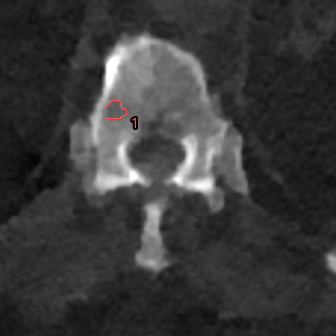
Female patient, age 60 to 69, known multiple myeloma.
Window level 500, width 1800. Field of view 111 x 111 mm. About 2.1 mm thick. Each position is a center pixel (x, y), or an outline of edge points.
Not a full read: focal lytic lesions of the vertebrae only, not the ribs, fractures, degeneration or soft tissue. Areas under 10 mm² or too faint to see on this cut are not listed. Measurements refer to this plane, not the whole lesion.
Spine CT, axial close-up, monoenergetic 40 keV image; low-dose technique without contrast.
The slice lies in the thoracic spine.
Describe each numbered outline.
1. Lytic lesion, 7 by 5 mm, at center (115, 109).